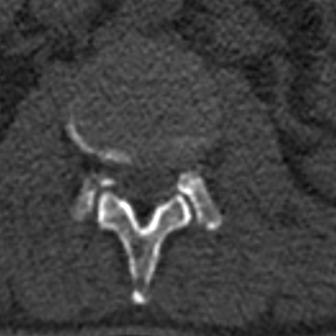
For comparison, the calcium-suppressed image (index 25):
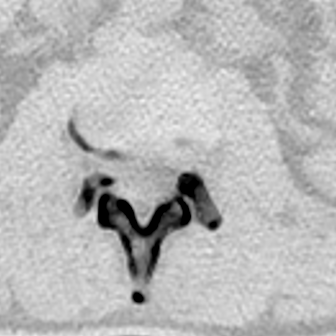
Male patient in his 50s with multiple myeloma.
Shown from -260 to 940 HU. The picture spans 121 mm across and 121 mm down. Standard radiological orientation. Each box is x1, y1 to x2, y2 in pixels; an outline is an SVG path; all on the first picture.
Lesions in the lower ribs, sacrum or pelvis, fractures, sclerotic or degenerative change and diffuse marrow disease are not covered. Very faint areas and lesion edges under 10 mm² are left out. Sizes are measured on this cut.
Top picture: axial CT of the spine, zoomed in, conventional image; low-dose technique without contrast.
The slice lies in the lumbar spine.
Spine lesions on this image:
0.6 x 0.4 cm focal lytic lesion, at x1=132 y1=240 x2=144 y2=256.
Total: one focal lytic lesion.